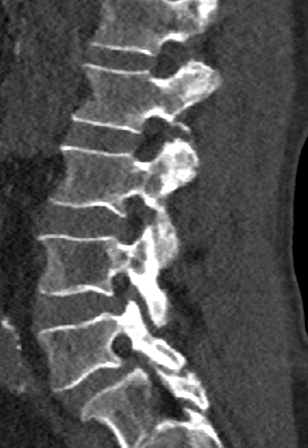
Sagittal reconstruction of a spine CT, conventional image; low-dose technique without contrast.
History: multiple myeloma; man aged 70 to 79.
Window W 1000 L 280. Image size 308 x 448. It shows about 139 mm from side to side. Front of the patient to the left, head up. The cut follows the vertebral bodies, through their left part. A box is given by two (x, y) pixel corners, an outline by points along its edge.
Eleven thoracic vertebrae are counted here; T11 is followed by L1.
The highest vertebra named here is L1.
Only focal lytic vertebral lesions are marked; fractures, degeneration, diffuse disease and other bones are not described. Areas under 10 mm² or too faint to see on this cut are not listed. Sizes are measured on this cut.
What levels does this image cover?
Vertebrae in view: L1 to L5.
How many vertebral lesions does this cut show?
One focal lytic lesion.
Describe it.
- 24 x 18 mm focal lytic lesion, outline (91, 242) (101, 243) (103, 246) (109, 257) (107, 270) (98, 280) (68, 284) (65, 268) (69, 264) (76, 246) (87, 245); about 60 HU inside.